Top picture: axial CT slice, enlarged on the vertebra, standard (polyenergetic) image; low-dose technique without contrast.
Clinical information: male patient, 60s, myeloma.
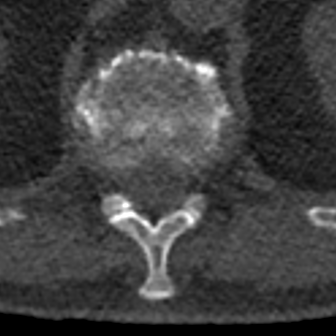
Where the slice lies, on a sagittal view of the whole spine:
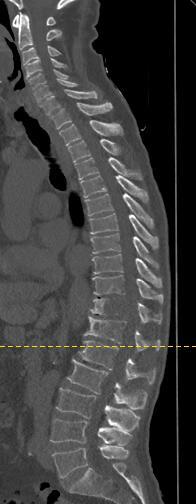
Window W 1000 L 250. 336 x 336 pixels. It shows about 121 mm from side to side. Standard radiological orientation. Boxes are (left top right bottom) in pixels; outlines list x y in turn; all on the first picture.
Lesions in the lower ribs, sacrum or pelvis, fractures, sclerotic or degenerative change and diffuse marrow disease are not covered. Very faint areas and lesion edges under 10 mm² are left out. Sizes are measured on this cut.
The slice cuts parts of T12 and L1.
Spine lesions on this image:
No focal lytic lesion is marked on this image.